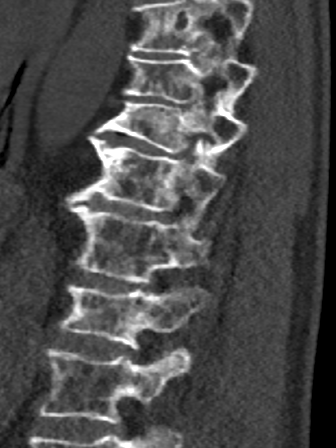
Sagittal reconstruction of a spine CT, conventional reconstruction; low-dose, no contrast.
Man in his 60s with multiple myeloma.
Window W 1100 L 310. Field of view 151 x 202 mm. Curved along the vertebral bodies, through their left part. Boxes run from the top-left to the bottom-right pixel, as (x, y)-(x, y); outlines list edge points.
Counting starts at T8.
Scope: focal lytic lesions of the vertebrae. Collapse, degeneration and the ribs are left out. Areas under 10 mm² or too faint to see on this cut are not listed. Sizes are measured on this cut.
The image shows T8 to L3.
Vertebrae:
T8: (132, 0)-(253, 53)
T9: (123, 55)-(257, 111)
T10: (97, 92)-(246, 164)
T11: (67, 138)-(224, 225)
T12: (71, 206)-(209, 282)
L1: (60, 285)-(207, 347)
L2: (39, 348)-(189, 423)
L3: (30, 428)-(181, 447)
Recorded lesions:
Focal lytic lesion, 8 mm, seen as 2 separate areas, of which the first was measured, (175, 12)-(185, 27) and (173, 39)-(184, 47). Focal lytic lesion, 7 mm, seen as 2 separate areas, of which the first was measured, (160, 66)-(169, 80) and (182, 88)-(191, 99). 8 mm focal lytic lesion, at (139, 122)-(150, 136). 10 mm focal lytic lesion, at (214, 119)-(235, 135). 21 mm focal lytic lesion, seen as 3 separate areas, of which the first was measured, outline (146, 160) (155, 162) (157, 164) (157, 169) (153, 174) (147, 173) (144, 176) (132, 177) (133, 194) (123, 195) (123, 189) (114, 177) (128, 175) (134, 168) (143, 164), (143, 190)-(152, 203) and (123, 156)-(137, 164). Focal lytic lesion, 10 mm, at (95, 246)-(107, 267). Focal lytic lesion, 11 mm, at (101, 221)-(122, 238). Focal lytic lesion, 22 mm, outline (145, 226) (152, 229) (148, 242) (150, 244) (158, 242) (165, 255) (160, 253) (145, 253) (138, 257) (139, 260) (144, 261) (146, 264) (141, 274) (137, 274) (136, 265) (134, 263) (136, 258) (127, 252) (127, 242) (132, 238) (133, 239) (130, 242) (135, 243) (135, 239) (140, 235) (140, 232). 12 mm focal lytic lesion, seen as 2 separate areas, of which the first was measured, (84, 297)-(109, 307) and (102, 309)-(115, 319). 24 mm focal lytic lesion, seen as 3 separate areas, of which the first was measured, outline (117, 366) (120, 367) (121, 372) (119, 379) (111, 383) (107, 394) (98, 399) (107, 406) (106, 411) (102, 413) (89, 408) (88, 395) (92, 386) (102, 375), (64, 377)-(83, 404) and (82, 365)-(91, 374).
Total: ten focal lytic lesions.